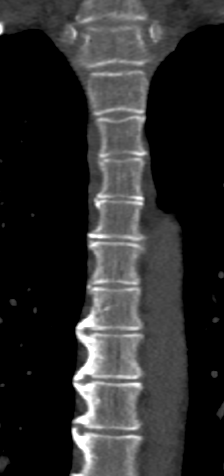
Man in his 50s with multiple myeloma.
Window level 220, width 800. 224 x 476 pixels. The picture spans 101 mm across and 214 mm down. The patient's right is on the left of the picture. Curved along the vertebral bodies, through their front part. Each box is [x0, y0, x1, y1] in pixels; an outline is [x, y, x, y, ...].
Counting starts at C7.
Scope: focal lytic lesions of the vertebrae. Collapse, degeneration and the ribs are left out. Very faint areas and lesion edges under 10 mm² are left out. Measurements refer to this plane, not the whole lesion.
Coronal CT reformat of the spine, 80 keV virtual monoenergetic image; unenhanced low-dose dual-energy scan.
Levels shown: C7 to T10.
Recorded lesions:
8 x 5 mm focal osteolytic lesion, at [112, 396, 122, 413].
Summary: one focal osteolytic lesion.